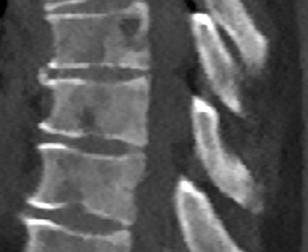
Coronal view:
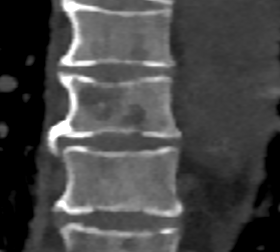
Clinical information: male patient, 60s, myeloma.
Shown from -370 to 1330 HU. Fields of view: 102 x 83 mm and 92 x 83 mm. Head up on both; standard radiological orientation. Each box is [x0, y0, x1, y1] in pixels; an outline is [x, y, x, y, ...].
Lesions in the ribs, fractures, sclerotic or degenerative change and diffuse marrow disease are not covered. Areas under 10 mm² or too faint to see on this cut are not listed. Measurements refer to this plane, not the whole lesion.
Two enlarged CT reformats of a vertebra, sagittal then coronal, 40 keV virtual monoenergetic image; non-contrast, dual-layer spectral CT.
Region: thoracic spine.
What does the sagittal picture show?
Focal lytic lesion, 12 by 8 mm, outline [99, 36, 103, 37, 102, 43, 105, 49, 102, 62, 98, 64, 76, 62, 75, 58, 87, 52, 88, 44, 95, 45]. Focal lytic lesion, 13 by 8 mm, outline [108, 14, 123, 14, 138, 18, 138, 27, 131, 39, 134, 43, 132, 45, 128, 45, 119, 26, 121, 18, 108, 16]. 11 by 6 mm focal lytic lesion, at [79, 107, 102, 135]. Focal lytic lesion, 10 by 9 mm, at [54, 176, 82, 202]. Focal lytic lesion, 8 by 4 mm, at [57, 156, 80, 167].
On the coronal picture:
Focal lytic lesion, 8 by 6 mm, at [130, 39, 148, 61]. 14 by 7 mm focal lytic lesion, in 2 parts (size of the first), [79, 85, 119, 107] and [93, 107, 112, 118]. Focal lytic lesion, 10 by 8 mm, outline [131, 104, 137, 104, 145, 111, 145, 120, 140, 125, 146, 127, 147, 130, 136, 132, 136, 127, 132, 122, 123, 122, 125, 117, 134, 113, 129, 107]. Focal lytic lesion, partly shown, at [71, 232, 94, 251]. Focal lytic lesion, partly shown, at [122, 236, 137, 251].
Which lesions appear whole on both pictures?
Sagittal [75, 36, 105, 64] matches coronal [130, 39, 148, 61]; AP 10 mm, transverse 6 mm, craniocaudal 9 mm.
Sagittal [79, 107, 102, 135] matches coronal [123, 104, 147, 132]; AP 8 mm, transverse 8 mm, craniocaudal 9 mm.